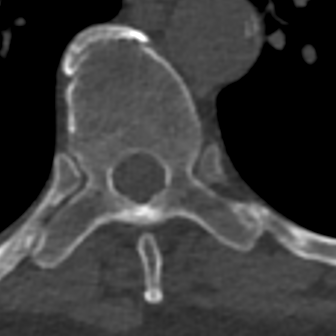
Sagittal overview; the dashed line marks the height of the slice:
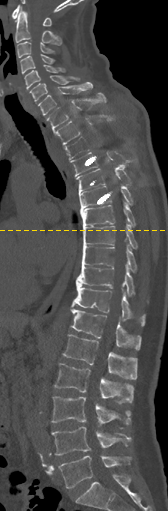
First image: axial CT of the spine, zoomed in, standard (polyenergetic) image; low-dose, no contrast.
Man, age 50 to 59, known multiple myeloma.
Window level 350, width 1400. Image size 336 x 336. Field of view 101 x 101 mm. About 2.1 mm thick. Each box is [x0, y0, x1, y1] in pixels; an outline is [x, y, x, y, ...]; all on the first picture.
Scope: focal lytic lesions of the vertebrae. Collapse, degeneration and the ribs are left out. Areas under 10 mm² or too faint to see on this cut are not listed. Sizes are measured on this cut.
Levels in the slice: T7 and T8.
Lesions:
23 mm focal lytic lesion, at [80, 39, 150, 99].
Summary: one focal lytic lesion.